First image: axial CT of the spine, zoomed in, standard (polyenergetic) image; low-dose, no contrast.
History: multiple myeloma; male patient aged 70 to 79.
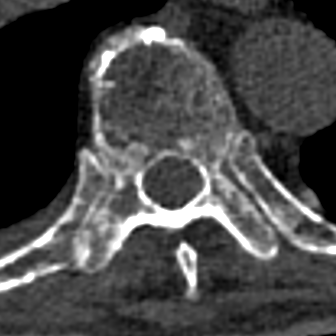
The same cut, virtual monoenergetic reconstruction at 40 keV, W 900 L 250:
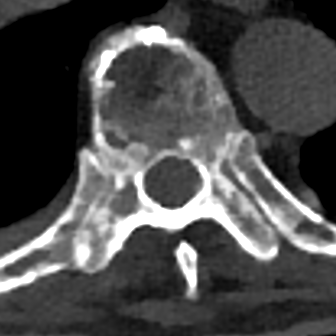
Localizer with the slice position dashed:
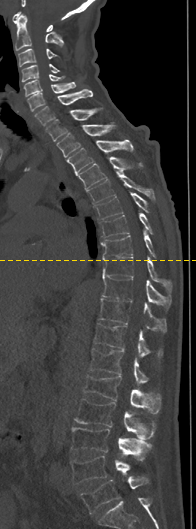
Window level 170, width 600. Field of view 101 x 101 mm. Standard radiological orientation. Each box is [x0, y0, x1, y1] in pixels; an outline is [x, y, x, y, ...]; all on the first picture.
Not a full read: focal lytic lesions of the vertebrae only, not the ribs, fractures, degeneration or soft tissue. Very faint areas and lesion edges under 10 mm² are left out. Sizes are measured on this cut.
The slice cuts parts of T8 and T9.
T9 lies at [76, 29, 277, 272].
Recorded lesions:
25 x 17 mm osteolytic lesion, in 2 parts (size of the first), [105, 45, 169, 108] and [105, 130, 126, 148].